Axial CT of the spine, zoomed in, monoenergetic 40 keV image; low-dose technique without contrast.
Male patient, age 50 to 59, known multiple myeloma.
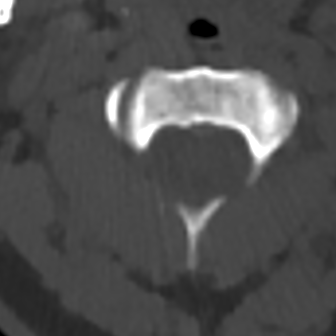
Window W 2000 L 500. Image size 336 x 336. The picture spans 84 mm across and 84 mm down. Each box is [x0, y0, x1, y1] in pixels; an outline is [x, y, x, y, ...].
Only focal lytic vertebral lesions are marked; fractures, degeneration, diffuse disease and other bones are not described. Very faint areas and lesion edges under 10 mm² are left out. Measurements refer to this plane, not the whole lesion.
The slice cuts parts of C1 and C2.
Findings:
No lytic lesion is recorded on this cut.